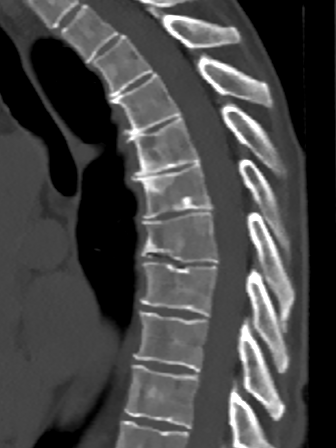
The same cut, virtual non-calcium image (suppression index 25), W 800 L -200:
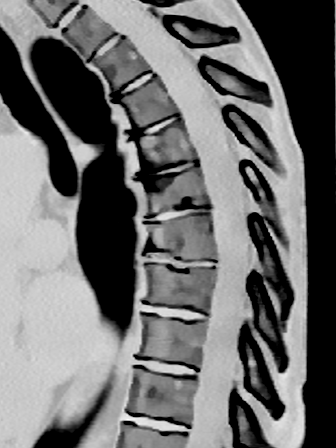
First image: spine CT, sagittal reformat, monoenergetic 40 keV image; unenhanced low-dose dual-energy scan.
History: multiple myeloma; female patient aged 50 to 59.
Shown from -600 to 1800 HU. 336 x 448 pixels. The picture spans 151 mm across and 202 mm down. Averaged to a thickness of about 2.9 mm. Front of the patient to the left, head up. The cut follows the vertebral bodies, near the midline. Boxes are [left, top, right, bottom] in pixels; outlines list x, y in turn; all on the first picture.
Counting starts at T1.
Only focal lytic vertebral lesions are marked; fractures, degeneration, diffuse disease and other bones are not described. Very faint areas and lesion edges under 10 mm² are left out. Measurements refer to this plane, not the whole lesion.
Levels shown: T1 to T11.
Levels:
T1: [27, 0, 78, 27]; T2: [61, 0, 180, 61]; T3: [92, 14, 240, 96]; T4: [113, 56, 271, 133]; T5: [129, 105, 282, 174]; T6: [137, 159, 284, 243]; T7: [142, 213, 293, 322]; T8: [142, 262, 288, 371]; T9: [133, 313, 284, 418]; T10: [124, 365, 273, 447]; T11: [116, 421, 186, 447]
Lesions:
0.6 x 0.5 cm osteolytic lesion, in 2 parts (size of the first), [142, 137, 154, 147] and [148, 150, 158, 159].
0.6 x 0.2 cm osteolytic lesion, at [155, 229, 160, 240].
0.7 x 0.4 cm osteolytic lesion, at [161, 284, 175, 292].
1.0 x 0.8 cm osteolytic lesion, at [155, 328, 171, 349].